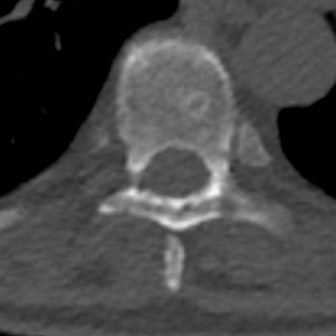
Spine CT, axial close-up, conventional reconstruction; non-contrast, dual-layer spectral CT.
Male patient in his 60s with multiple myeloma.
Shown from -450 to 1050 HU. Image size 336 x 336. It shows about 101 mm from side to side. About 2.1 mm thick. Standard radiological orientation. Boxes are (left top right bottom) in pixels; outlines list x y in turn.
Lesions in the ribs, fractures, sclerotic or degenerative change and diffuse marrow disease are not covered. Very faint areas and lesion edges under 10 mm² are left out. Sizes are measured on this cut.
Thoracic spine.
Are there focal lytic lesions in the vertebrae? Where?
No lytic lesion was outlined on this cut.